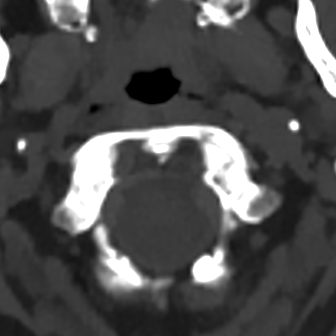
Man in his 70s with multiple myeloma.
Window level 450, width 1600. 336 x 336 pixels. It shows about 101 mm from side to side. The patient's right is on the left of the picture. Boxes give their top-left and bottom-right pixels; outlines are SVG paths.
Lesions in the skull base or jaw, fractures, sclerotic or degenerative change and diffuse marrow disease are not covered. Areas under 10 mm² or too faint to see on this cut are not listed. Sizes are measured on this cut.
Axial CT of the spine, zoomed in, virtual monoenergetic reconstruction at 40 keV; low-dose, no contrast.
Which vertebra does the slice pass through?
This is C1.
The vertebra's cross-section is at x1=54 y1=126 x2=278 y2=233.
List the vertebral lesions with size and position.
No lytic lesion is recorded on this cut.